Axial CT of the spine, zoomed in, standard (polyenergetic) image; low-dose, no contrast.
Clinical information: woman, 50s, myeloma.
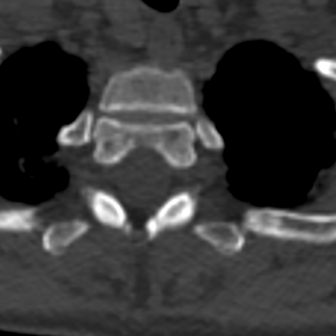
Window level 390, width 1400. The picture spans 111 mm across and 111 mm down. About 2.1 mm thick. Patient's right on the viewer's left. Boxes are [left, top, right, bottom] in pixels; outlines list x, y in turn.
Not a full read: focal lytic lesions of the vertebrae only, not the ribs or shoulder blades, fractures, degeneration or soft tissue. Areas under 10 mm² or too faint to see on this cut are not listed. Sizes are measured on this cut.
Region: thoracic spine.
Spine lesions on this image:
No focal lytic lesion is marked on this image.